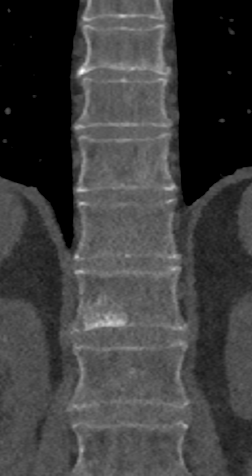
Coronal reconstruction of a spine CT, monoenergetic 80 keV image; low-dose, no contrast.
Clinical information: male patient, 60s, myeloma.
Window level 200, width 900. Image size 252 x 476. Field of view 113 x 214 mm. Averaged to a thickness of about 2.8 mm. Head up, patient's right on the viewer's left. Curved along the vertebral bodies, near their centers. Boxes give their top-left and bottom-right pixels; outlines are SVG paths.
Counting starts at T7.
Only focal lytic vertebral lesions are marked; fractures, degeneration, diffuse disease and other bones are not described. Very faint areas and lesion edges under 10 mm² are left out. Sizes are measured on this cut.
Levels shown: T7 to L2.
Spine lesions on this image:
Lytic lesion, 7 x 4 mm, at x1=87 y1=144 x2=96 y2=158. Lytic lesion, 7 x 4 mm, at x1=96 y1=429 x2=105 y2=444. Lytic lesion, 14 x 7 mm, at x1=148 y1=437 x2=176 y2=452.
In all, three lytic lesions on this image. Largest: 14 x 7 mm.